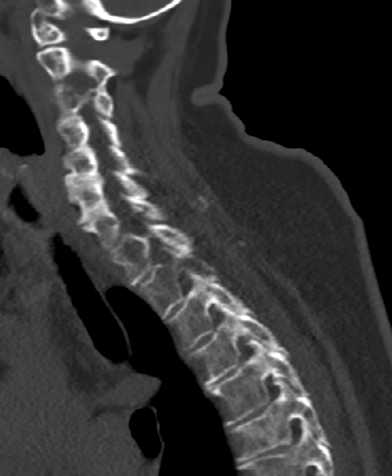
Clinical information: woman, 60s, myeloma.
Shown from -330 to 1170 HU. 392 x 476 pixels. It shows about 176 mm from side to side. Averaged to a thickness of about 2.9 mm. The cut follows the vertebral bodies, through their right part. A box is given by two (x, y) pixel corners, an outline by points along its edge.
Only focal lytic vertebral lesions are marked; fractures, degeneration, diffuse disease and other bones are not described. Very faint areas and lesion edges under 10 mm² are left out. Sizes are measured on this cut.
Spine CT, sagittal reformat, conventional reconstruction; non-contrast, dual-layer spectral CT.
The image shows C1 to T7.
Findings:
Lytic lesion, 1.2 x 0.8 cm, at (155, 267)-(173, 289). 0.7 x 0.5 cm lytic lesion, at (155, 296)-(168, 307).
In all, two lytic lesions on this image. Largest: 1.2 x 0.8 cm.